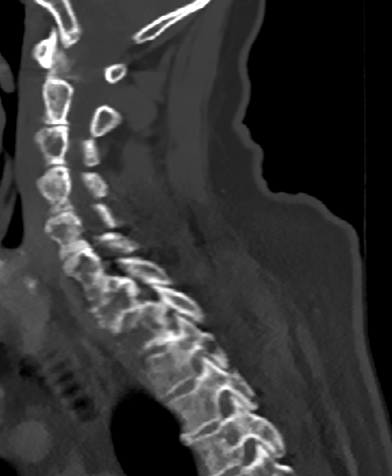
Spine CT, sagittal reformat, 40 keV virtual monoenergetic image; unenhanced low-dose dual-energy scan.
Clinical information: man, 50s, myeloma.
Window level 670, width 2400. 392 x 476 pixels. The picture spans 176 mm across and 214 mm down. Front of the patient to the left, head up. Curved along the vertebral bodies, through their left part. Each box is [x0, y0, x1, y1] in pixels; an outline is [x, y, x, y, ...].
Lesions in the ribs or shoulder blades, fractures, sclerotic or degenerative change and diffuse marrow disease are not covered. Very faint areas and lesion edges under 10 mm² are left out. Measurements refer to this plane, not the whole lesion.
The image shows C1 to T5.
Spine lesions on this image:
1.0 x 0.8 cm osteolytic lesion, at [45, 136, 61, 155]. Osteolytic lesion, 0.7 x 0.6 cm, at [53, 223, 66, 237]. Osteolytic lesion, 3.3 x 2.3 cm, seen as 3 separate areas, of which the first was measured, outline [138, 325, 147, 329, 150, 329, 152, 325, 158, 326, 151, 329, 152, 336, 142, 341, 136, 354, 141, 355, 147, 353, 149, 349, 157, 349, 144, 358, 144, 362, 150, 368, 146, 376, 156, 389, 165, 388, 167, 390, 165, 392, 148, 392, 137, 379, 138, 376, 130, 366, 128, 356, 115, 354, 111, 348, 111, 346, 122, 345, 127, 340, 128, 333], [75, 257, 92, 282] and [136, 281, 154, 297]. 0.5 x 0.3 cm osteolytic lesion, at [208, 341, 215, 352]. Osteolytic lesion, 0.7 x 0.3 cm, at [205, 394, 212, 409]. Osteolytic lesion, 1.0 x 0.5 cm, seen as 2 separate areas, of which the first was measured, [212, 446, 226, 465] and [219, 430, 237, 444].
In all, six osteolytic lesions on this image. Largest: 3.3 x 2.3 cm.